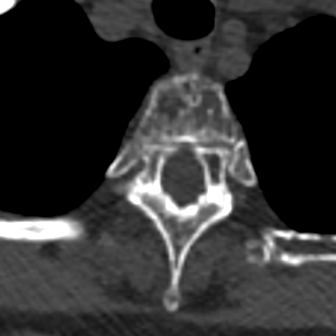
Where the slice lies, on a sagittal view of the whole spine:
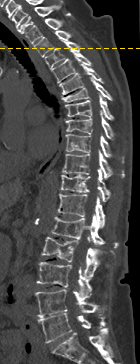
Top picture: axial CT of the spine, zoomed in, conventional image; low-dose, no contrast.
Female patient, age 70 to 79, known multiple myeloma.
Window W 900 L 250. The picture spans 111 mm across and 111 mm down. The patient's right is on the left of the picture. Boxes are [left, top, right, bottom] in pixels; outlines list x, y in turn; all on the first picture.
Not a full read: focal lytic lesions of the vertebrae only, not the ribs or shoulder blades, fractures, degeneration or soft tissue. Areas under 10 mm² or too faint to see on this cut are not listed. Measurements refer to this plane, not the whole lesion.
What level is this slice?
Levels in the slice: T2, T3 and T4.
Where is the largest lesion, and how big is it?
Osteolytic lesion, 16 by 10 mm, seen as 2 separate areas, of which the first was measured, outline [207, 90, 214, 92, 218, 98, 221, 114, 230, 122, 229, 132, 221, 132, 215, 127, 212, 109, 207, 110, 207, 118, 201, 125, 196, 122, 193, 111, 201, 102, 202, 93] and [157, 95, 186, 119].
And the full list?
Osteolytic lesion, 16 by 10 mm, seen as 2 separate areas, of which the first was measured, outline [207, 90, 214, 92, 218, 98, 221, 114, 230, 122, 229, 132, 221, 132, 215, 127, 212, 109, 207, 110, 207, 118, 201, 125, 196, 122, 193, 111, 201, 102, 202, 93] and [157, 95, 186, 119].
Osteolytic lesion, 9 by 3 mm, at [208, 154, 218, 181].